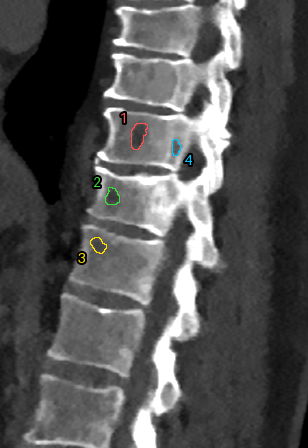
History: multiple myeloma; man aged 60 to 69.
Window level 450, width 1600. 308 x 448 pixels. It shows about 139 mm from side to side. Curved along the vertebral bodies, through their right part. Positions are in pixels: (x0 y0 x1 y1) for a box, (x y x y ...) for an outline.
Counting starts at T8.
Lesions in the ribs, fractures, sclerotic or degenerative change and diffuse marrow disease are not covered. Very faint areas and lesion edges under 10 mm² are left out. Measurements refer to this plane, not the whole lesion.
Spine CT, sagittal reformat, virtual monoenergetic reconstruction at 40 keV; low-dose, no contrast.
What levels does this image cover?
Levels shown: T8 to L2.
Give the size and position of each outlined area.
1. Osteolytic lesion, 12 mm, at (132 124 146 148).
2. Osteolytic lesion, 8 mm, at (106 188 118 203).
3. Osteolytic lesion, 7 mm, at (91 238 105 252).
4. Osteolytic lesion, 7 mm, at (173 140 179 154).